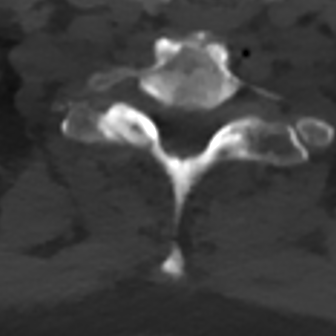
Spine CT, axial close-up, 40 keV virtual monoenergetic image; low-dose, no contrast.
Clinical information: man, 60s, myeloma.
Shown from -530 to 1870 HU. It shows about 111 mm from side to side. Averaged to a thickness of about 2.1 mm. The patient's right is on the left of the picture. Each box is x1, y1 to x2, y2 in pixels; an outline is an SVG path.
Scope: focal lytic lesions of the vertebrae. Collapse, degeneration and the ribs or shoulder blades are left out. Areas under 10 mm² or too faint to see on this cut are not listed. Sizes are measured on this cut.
Cervical and thoracic spine.
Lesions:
Lytic lesion, 14 x 7 mm, outline M179 53L185 54L188 59L205 62L206 66L194 67L189 73L185 72L182 67L166 70L164 66Z.